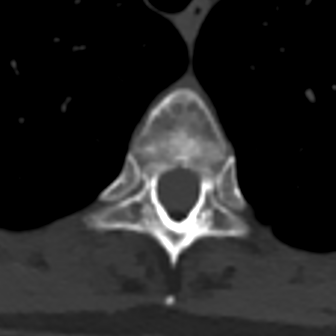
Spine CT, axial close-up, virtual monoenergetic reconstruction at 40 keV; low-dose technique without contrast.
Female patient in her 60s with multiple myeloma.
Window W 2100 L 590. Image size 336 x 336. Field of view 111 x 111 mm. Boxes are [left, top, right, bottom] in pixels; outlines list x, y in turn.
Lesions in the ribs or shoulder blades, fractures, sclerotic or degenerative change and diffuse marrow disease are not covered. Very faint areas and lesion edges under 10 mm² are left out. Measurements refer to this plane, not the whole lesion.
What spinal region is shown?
Thoracic spine.
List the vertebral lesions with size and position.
- Focal lytic lesion, 6 mm, at [187, 103, 204, 119].